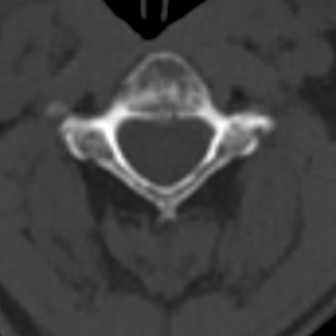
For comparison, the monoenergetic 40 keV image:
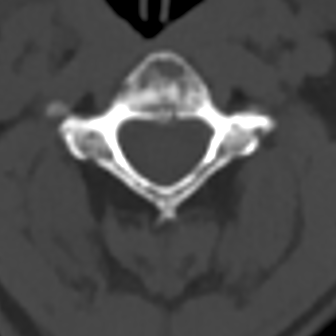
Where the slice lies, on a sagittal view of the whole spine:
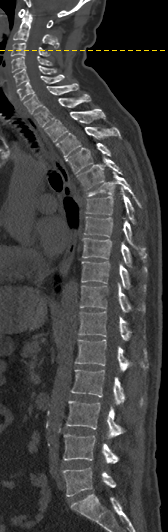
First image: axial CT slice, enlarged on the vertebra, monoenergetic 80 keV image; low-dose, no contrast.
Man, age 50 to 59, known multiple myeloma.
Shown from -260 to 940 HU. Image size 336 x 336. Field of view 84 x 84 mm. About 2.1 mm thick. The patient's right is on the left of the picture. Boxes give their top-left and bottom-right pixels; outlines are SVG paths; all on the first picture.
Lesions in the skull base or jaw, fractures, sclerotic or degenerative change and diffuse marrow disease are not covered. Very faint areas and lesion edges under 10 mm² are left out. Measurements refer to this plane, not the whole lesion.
This is C3.
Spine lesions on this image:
12 mm focal osteolytic lesion, at x1=141 y1=61 x2=183 y2=87.
Total: one focal osteolytic lesion.